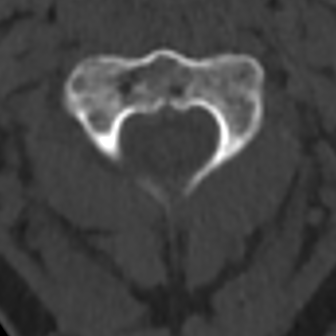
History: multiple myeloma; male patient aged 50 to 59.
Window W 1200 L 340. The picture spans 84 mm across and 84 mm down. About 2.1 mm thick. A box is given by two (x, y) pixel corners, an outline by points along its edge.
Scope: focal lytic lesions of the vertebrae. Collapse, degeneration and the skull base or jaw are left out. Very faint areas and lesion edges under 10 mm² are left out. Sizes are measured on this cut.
Transverse CT image centered on the spine, conventional reconstruction; non-contrast, dual-layer spectral CT.
This is C2.
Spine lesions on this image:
Focal osteolytic lesion, 16 x 6 mm, outline (160, 58) (173, 61) (172, 68) (163, 77) (141, 81) (126, 93) (120, 92) (112, 84) (112, 79) (124, 71) (148, 66).
In all, one focal osteolytic lesion on this image.